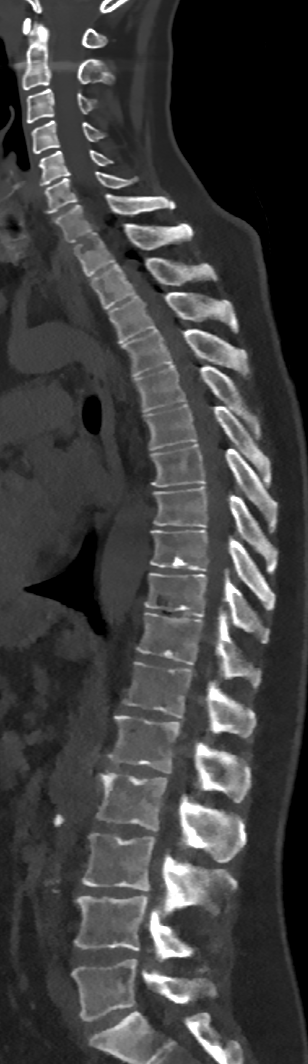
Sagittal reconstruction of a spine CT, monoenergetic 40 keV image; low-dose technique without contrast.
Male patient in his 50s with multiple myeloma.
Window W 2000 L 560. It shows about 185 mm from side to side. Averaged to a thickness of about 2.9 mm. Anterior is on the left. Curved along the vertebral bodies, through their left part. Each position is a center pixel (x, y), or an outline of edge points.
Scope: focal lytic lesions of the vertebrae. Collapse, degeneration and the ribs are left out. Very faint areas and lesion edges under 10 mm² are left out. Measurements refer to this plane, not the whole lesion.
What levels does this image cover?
Levels shown: C1 to L5.
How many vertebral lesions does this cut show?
Six focal osteolytic lesions.
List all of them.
7 by 5 mm focal osteolytic lesion, at center (95, 74).
11 by 9 mm focal osteolytic lesion, at center (86, 244).
11 by 5 mm focal osteolytic lesion, at center (206, 348).
9 by 5 mm focal osteolytic lesion, at center (191, 460).
7 by 6 mm focal osteolytic lesion, at center (161, 600).
10 by 6 mm focal osteolytic lesion, at center (125, 975).